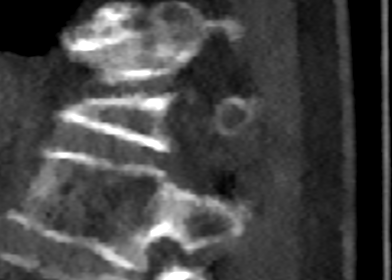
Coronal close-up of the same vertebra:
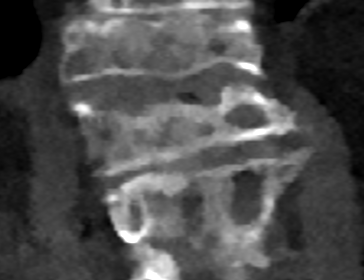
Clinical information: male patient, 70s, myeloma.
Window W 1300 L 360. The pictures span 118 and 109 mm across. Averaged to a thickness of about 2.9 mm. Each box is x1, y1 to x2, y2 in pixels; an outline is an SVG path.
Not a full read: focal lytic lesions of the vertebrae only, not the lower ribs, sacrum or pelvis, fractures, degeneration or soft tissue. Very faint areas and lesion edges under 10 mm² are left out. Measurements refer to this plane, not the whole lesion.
Two enlarged CT reformats of a vertebra, sagittal then coronal, monoenergetic 40 keV image; non-contrast, dual-layer spectral CT.
Region: thoracic and lumbar spine.
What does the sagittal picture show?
[{"label": "focal osteolytic lesion", "size": "10 x 6 mm", "location": "x1=125 y1=109 x2=152 y2=133"},
{"label": "focal osteolytic lesion", "size": "27 x 21 mm", "location": "in 2 parts (size of the first), outline M99 170L105 172L106 184L128 175L154 179L156 190L146 203L149 223H131L125 214L114 222L117 234L109 240L99 241L83 235L79 228L85 219L82 200Z and x1=53 y1=215 x2=68 y2=229"},
{"label": "focal osteolytic lesion", "size": "partly shown", "location": "x1=17 y1=269 x2=38 y2=279"}]
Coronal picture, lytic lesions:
[{"label": "focal osteolytic lesion", "size": "6 x 6 mm", "location": "x1=69 y1=53 x2=87 y2=72"},
{"label": "focal osteolytic lesion", "size": "7 x 5 mm", "location": "x1=111 y1=53 x2=129 y2=68"},
{"label": "focal osteolytic lesion", "size": "6 x 4 mm", "location": "x1=209 y1=39 x2=224 y2=55"},
{"label": "focal osteolytic lesion", "size": "7 x 5 mm", "location": "x1=157 y1=121 x2=178 y2=140"},
{"label": "focal osteolytic lesion", "size": "5 x 3 mm", "location": "x1=199 y1=125 x2=214 y2=134"},
{"label": "focal osteolytic lesion", "size": "13 x 7 mm", "location": "x1=225 y1=105 x2=266 y2=128"},
{"label": "focal osteolytic lesion", "size": "17 x 9 mm", "location": "x1=232 y1=169 x2=263 y2=224"}]
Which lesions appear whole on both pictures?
The lesion at x1=125 y1=109 x2=152 y2=133 (sagittal) is the one at x1=225 y1=105 x2=266 y2=128 (coronal): 8 mm front to back, 12 mm side to side, 7 mm tall.